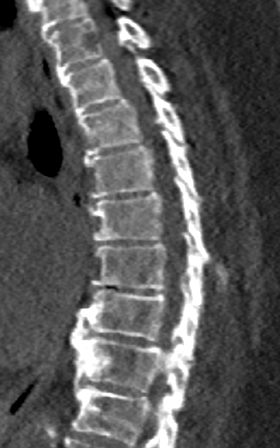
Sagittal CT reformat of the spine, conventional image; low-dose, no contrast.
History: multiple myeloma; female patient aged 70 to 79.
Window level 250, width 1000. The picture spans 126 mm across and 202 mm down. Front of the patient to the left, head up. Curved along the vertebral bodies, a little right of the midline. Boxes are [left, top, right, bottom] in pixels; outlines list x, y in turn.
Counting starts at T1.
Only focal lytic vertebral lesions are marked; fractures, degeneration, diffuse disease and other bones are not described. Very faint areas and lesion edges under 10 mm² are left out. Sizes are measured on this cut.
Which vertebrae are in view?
The image shows T1 to T11.
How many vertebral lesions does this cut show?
Seven lytic lesions.
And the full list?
Lytic lesion, 9 mm, at [83, 33, 97, 50].
Lytic lesion, 7 mm, at [85, 140, 99, 149].
Lytic lesion, 7 mm, at [138, 270, 150, 282].
Lytic lesion, 10 mm, at [102, 314, 122, 329].
Lytic lesion, 12 mm, at [133, 302, 149, 325].
Lytic lesion, 17 mm, at [107, 345, 135, 374].
Lytic lesion, 6 mm, at [99, 422, 110, 428].